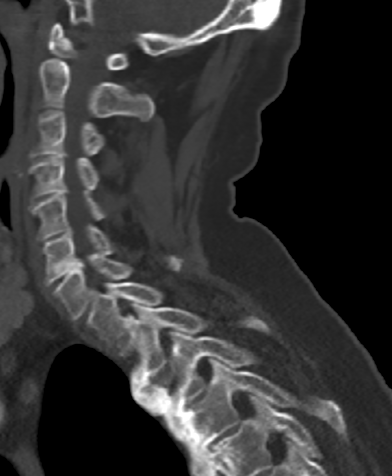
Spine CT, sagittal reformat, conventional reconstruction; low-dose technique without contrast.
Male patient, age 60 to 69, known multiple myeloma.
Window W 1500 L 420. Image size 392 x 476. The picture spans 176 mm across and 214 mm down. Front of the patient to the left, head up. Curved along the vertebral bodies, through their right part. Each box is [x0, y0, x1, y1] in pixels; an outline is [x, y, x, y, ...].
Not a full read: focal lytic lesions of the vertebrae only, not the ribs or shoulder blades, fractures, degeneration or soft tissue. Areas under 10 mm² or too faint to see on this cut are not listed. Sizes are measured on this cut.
Levels shown: C1 to T6.
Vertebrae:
C1: [47, 24, 127, 70]; C2: [39, 58, 153, 120]; C3: [30, 112, 103, 156]; C4: [30, 156, 98, 197]; C5: [30, 192, 103, 237]; C6: [43, 225, 111, 284]; C7: [54, 253, 179, 319]; T1: [86, 283, 161, 343]; T2: [128, 305, 268, 399]; T3: [138, 334, 255, 419]; T4: [169, 361, 345, 471]; T5: [193, 397, 318, 475]; T6: [270, 444, 326, 475]
Recorded lesions:
No lytic lesion is recorded on this cut.